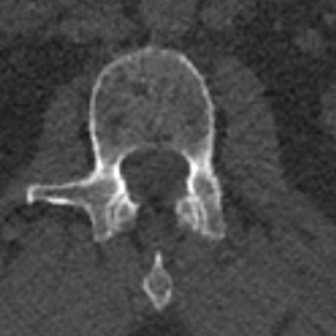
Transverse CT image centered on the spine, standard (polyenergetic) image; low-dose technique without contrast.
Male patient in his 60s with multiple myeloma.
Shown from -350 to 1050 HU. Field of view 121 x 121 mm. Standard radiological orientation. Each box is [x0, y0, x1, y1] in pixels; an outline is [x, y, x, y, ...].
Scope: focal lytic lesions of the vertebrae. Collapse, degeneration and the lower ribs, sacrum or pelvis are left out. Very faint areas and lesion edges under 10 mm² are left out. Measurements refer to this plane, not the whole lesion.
The slice lies in the lumbar spine.
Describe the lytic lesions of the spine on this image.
- 7 by 4 mm focal osteolytic lesion, at [133, 82, 147, 95].